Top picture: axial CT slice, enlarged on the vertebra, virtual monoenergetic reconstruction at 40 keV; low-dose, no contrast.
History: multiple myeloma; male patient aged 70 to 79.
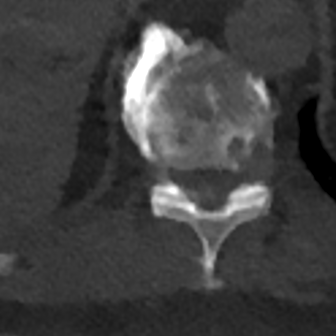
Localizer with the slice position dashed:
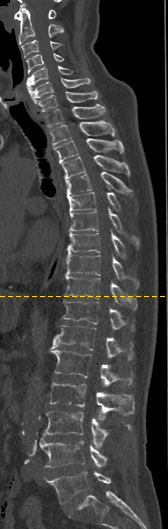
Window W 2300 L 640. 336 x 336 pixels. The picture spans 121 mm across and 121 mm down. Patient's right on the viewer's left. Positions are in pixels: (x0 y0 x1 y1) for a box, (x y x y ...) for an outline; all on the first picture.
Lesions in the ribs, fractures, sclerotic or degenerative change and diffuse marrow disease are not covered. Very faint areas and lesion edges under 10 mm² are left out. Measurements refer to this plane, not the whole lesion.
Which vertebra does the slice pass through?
Levels in the slice: T10 and T11.
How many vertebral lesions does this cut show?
One osteolytic lesion.
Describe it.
Osteolytic lesion, 15 mm, at (227 138 267 171).